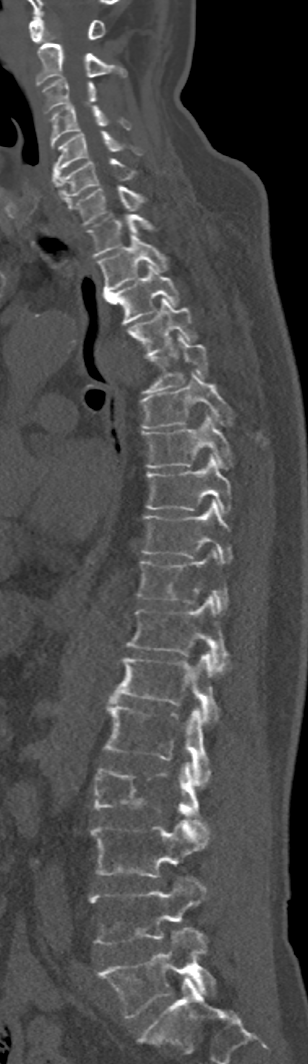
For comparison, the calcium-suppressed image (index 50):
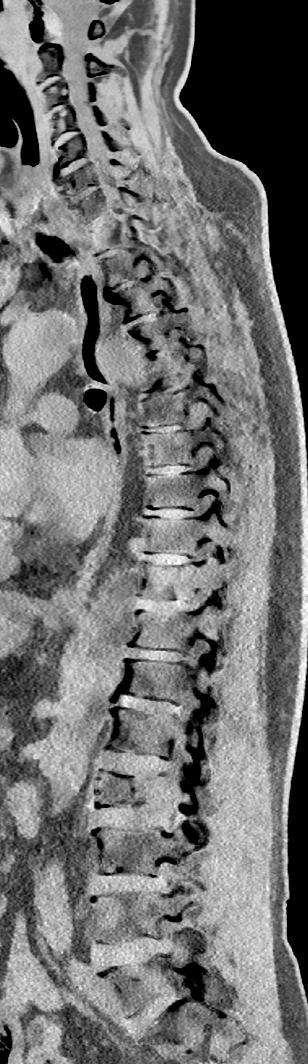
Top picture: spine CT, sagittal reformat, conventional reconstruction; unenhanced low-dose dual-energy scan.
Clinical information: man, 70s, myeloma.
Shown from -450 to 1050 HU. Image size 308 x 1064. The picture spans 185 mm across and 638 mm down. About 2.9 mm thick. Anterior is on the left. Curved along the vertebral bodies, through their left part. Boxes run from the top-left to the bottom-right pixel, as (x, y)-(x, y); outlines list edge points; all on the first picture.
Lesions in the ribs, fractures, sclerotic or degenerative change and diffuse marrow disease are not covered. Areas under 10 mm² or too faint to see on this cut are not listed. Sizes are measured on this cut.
Vertebrae in view: C1 to L5.
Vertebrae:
C1: (29, 16)-(104, 42); C2: (35, 28)-(127, 84); C3: (43, 77)-(95, 112); C4: (50, 105)-(130, 143); C5: (53, 131)-(140, 174); C6: (52, 159)-(132, 196); C7: (63, 186)-(143, 224); T1: (87, 214)-(153, 256); T2: (97, 236)-(167, 293); T3: (104, 266)-(178, 324); T4: (127, 299)-(197, 355); T5: (145, 334)-(207, 393); T6: (141, 374)-(265, 444); T7: (143, 416)-(233, 468); T8: (146, 456)-(230, 513); T9: (143, 500)-(231, 563); T10: (138, 550)-(227, 612); T11: (126, 595)-(226, 673); T12: (109, 652)-(218, 724); L1: (105, 705)-(210, 786); L2: (94, 763)-(199, 819); L3: (91, 819)-(208, 877); L4: (89, 876)-(205, 943); L5: (98, 928)-(215, 1018)
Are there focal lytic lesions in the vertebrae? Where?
- Focal osteolytic lesion, 7 mm, at (58, 120)-(64, 131).
- Focal osteolytic lesion, 4 mm, at (114, 272)-(120, 278).
- Focal osteolytic lesion, 15 mm, at (137, 288)-(150, 312).
- Focal osteolytic lesion, 7 mm, at (172, 401)-(182, 410).
- Focal osteolytic lesion, 7 mm, at (172, 435)-(181, 445).
- Focal osteolytic lesion, 26 mm, outline (157, 488) (172, 488) (173, 492) (171, 495) (173, 498) (180, 497) (182, 499) (195, 500) (191, 500) (191, 503) (187, 504) (177, 502) (174, 504) (163, 504) (161, 506) (154, 506) (153, 502) (156, 498).
- Focal osteolytic lesion, 44 mm, outline (211, 559) (215, 562) (215, 581) (218, 583) (218, 587) (197, 585) (192, 590) (193, 599) (180, 599) (171, 582) (163, 585) (161, 595) (155, 594) (156, 583) (151, 582) (148, 570) (150, 566) (156, 567) (162, 572) (172, 568) (182, 572) (189, 566) (205, 569).
- Focal osteolytic lesion, 10 mm, at (198, 618)-(213, 632).
- Focal osteolytic lesion, 17 mm, at (148, 717)-(171, 742).
- Focal osteolytic lesion, 22 mm, seen as 2 separate areas, of which the first was measured, outline (139, 776) (144, 777) (146, 781) (150, 781) (156, 777) (163, 777) (168, 780) (161, 792) (161, 802) (159, 804) (149, 806) (147, 800) (143, 796) (136, 795) (138, 790) (133, 784) (133, 780) and (99, 775)-(129, 803).
- Focal osteolytic lesion, 37 mm, outline (148, 830) (156, 830) (164, 844) (164, 852) (148, 857) (146, 854) (138, 855) (138, 851) (117, 853) (110, 850) (113, 840) (106, 835) (107, 832) (145, 833).
- Focal osteolytic lesion, 24 mm, seen as 2 separate areas, of which the first was measured, outline (149, 897) (159, 898) (160, 901) (158, 904) (162, 909) (159, 915) (152, 918) (151, 923) (155, 926) (153, 933) (148, 932) (151, 928) (150, 924) (140, 925) (138, 922) (135, 922) (133, 913) (130, 911) (133, 908) (133, 902) (136, 898) and (97, 898)-(122, 927).
- Focal osteolytic lesion, 16 mm, at (134, 967)-(153, 989).